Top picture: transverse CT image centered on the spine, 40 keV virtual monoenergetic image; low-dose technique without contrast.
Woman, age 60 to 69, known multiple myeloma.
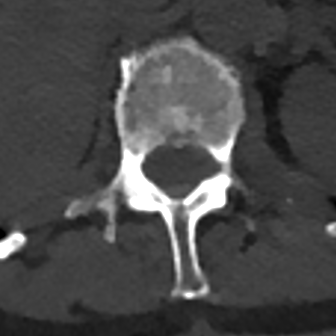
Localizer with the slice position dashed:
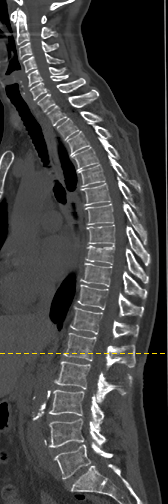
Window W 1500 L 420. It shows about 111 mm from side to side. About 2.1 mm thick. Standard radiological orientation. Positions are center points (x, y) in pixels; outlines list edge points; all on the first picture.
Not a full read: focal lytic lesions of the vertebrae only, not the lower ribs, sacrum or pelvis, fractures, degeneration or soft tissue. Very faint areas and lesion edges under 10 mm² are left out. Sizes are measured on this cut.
Level: L1.
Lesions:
No lytic lesion is recorded on this cut.